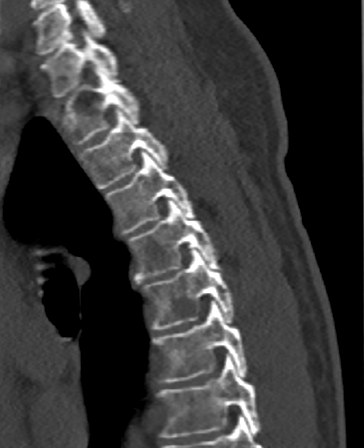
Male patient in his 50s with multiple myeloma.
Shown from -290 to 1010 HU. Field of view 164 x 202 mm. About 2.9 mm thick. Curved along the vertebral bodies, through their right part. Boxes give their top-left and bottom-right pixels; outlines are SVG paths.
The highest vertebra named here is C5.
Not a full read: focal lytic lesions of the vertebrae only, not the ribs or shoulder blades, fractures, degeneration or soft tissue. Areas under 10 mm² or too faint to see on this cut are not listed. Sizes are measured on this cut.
Spine CT, sagittal reformat, conventional reconstruction; unenhanced low-dose dual-energy scan.
The image shows C5 to T8.
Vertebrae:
C5: x1=31 y1=0 x2=128 y2=10; C6: x1=33 y1=0 x2=104 y2=54; C7: x1=41 y1=34 x2=117 y2=96; T1: x1=64 y1=71 x2=139 y2=143; T2: x1=79 y1=110 x2=167 y2=189; T3: x1=105 y1=153 x2=193 y2=233; T4: x1=129 y1=201 x2=217 y2=281; T5: x1=144 y1=248 x2=232 y2=329; T6: x1=154 y1=302 x2=247 y2=381; T7: x1=161 y1=355 x2=260 y2=437; T8: x1=162 y1=417 x2=262 y2=447
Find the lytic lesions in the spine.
13 x 10 mm osteolytic lesion, at x1=75 y1=91 x2=97 y2=115.
5 x 3 mm osteolytic lesion, at x1=75 y1=129 x2=82 y2=139.
4 x 4 mm osteolytic lesion, at x1=88 y1=153 x2=96 y2=161.
9 x 5 mm osteolytic lesion, at x1=98 y1=167 x2=115 y2=180.
6 x 2 mm osteolytic lesion, at x1=120 y1=161 x2=132 y2=165.
8 x 7 mm osteolytic lesion, at x1=122 y1=210 x2=139 y2=227.
14 x 11 mm osteolytic lesion, at x1=144 y1=240 x2=169 y2=270.
14 x 10 mm osteolytic lesion, at x1=171 y1=296 x2=195 y2=318.
11 x 5 mm osteolytic lesion, in 2 parts (size of the first), x1=189 y1=362 x2=211 y2=372 and x1=175 y1=372 x2=187 y2=376.
11 x 8 mm osteolytic lesion, at x1=176 y1=414 x2=197 y2=432.